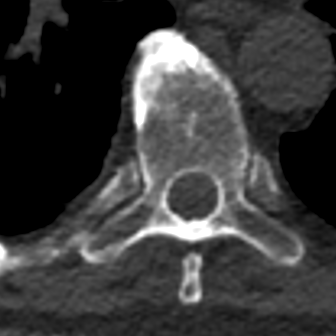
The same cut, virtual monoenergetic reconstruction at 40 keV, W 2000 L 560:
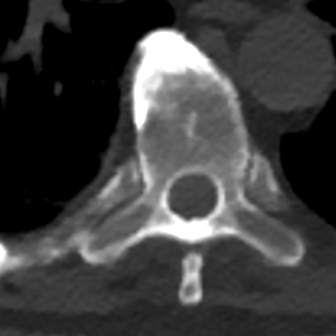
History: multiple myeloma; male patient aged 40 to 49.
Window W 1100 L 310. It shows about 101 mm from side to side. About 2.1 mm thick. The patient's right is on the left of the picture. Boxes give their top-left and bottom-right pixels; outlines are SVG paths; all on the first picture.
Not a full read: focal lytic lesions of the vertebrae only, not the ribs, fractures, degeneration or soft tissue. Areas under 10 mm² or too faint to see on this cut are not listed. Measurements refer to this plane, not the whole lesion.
First image: spine CT, axial close-up, conventional image; low-dose technique without contrast.
Thoracic spine.
Levels in the slice: T6 and T7.
Vertebra: x1=82 y1=30 x2=302 y2=262.
Spine lesions on this image:
No lytic lesion was outlined on this cut.